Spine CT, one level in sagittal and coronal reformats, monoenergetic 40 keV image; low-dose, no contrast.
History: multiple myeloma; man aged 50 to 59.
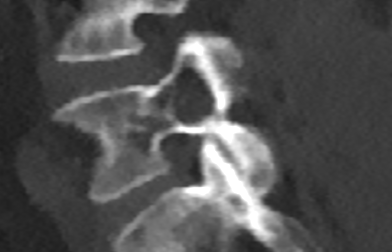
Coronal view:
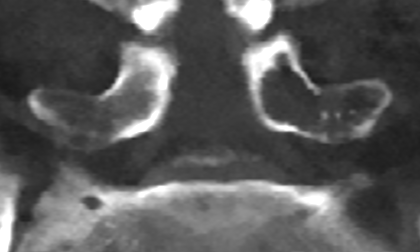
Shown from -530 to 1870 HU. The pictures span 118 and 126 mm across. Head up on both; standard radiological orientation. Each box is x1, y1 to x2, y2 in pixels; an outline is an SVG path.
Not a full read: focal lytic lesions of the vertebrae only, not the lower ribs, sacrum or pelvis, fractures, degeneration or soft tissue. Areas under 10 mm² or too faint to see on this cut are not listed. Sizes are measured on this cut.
Lumbar spine.
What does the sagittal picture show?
Focal lytic lesion, 17 by 15 mm, seen as 2 separate areas, of which the first was measured, x1=156 y1=67 x2=211 y2=120 and outline M138 117H150L163 123L149 138L147 154L142 153L128 137L132 131L146 129L145 125L134 121Z.
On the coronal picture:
Focal lytic lesion, 20 by 15 mm, at x1=262 y1=66 x2=324 y2=128.